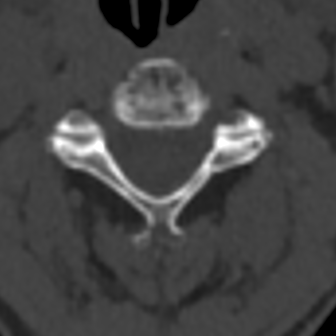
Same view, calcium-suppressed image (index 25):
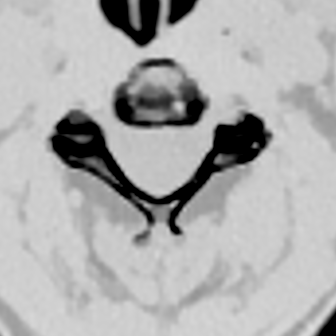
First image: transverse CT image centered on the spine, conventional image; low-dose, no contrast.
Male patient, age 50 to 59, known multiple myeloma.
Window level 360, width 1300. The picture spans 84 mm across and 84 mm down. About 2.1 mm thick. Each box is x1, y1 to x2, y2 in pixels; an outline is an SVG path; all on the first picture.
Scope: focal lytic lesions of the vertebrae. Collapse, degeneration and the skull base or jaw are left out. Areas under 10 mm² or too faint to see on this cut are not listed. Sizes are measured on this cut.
Cervical spine.
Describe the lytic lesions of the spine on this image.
Osteolytic lesion, 1.4 x 0.6 cm, outline M153 67H164L172 74L180 75L181 80L169 89L162 79L156 84L147 79L130 93L128 88L139 80L140 72Z.